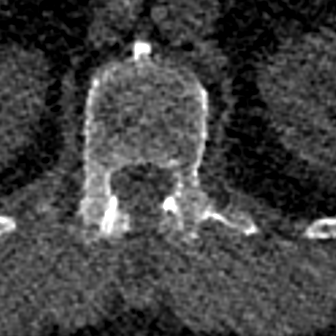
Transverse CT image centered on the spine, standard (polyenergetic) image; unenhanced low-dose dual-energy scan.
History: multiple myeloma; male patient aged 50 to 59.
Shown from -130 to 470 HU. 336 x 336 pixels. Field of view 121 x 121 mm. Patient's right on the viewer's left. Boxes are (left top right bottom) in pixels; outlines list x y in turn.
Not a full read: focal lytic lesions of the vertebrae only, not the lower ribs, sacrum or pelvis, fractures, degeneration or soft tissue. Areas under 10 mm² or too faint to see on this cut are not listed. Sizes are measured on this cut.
Thoracic and lumbar spine.
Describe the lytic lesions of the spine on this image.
No lytic lesion was outlined on this cut.